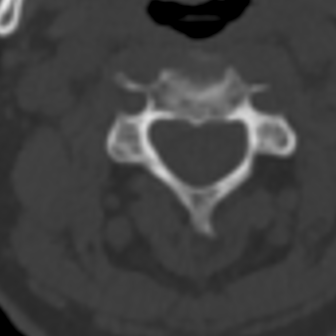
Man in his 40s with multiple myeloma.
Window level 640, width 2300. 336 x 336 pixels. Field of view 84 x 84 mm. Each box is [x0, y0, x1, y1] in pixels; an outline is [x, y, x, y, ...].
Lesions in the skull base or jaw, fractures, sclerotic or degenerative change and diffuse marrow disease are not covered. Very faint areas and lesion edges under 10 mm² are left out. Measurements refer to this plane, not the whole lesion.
Axial CT slice, enlarged on the vertebra, standard (polyenergetic) image; low-dose, no contrast.
The slice lies in the cervical spine.
The vertebra's cross-section is at [108, 69, 298, 232].
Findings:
No focal lytic lesion is marked on this image.